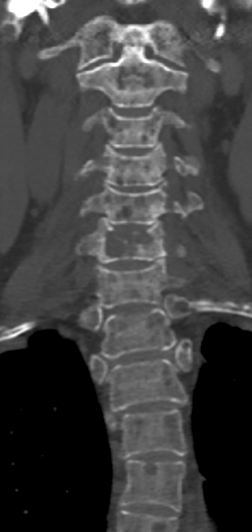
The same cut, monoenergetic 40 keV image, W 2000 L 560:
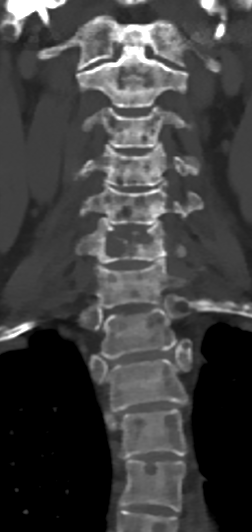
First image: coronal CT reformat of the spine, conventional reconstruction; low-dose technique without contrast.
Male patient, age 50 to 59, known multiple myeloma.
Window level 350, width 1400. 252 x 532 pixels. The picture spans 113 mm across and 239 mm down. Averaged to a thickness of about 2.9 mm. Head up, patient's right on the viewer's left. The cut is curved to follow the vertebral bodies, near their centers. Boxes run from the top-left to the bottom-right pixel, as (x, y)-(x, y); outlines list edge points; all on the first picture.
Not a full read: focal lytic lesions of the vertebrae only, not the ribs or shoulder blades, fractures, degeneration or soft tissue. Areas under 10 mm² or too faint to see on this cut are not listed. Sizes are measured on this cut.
The image shows C1 to T5.
Levels:
C1: (39, 16)-(218, 71); C2: (76, 43)-(187, 107); C3: (84, 107)-(185, 147); C4: (79, 144)-(198, 185); C5: (80, 184)-(203, 224); C6: (75, 219)-(185, 262); C7: (95, 259)-(184, 308); T1: (102, 309)-(176, 358); T2: (108, 359)-(186, 411); T3: (121, 409)-(186, 457); T4: (119, 460)-(185, 510); T5: (117, 511)-(178, 531)
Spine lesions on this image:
12 by 7 mm focal lytic lesion, at (118, 67)-(136, 88). Focal lytic lesion, 6 by 4 mm, at (108, 116)-(116, 127). 8 by 5 mm focal lytic lesion, at (117, 206)-(131, 217). 22 by 11 mm focal lytic lesion, at (106, 232)-(152, 256). 15 by 5 mm focal lytic lesion, at (162, 366)-(180, 396). 6 by 4 mm focal lytic lesion, at (134, 418)-(145, 427). Focal lytic lesion, 16 by 6 mm, at (164, 415)-(179, 447). 6 by 5 mm focal lytic lesion, at (145, 463)-(156, 474). Focal lytic lesion, partly shown, at (151, 523)-(165, 531).
In all, nine focal lytic lesions on this image.